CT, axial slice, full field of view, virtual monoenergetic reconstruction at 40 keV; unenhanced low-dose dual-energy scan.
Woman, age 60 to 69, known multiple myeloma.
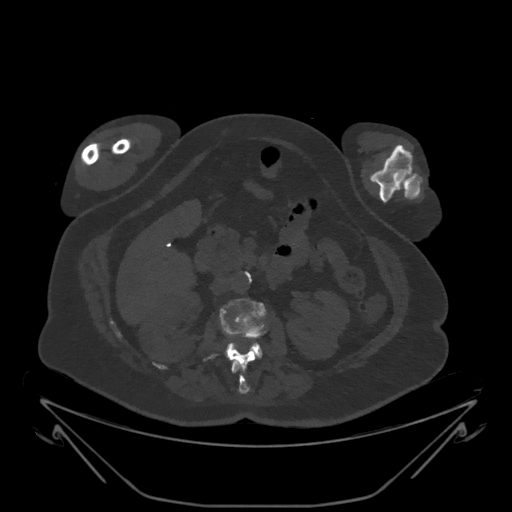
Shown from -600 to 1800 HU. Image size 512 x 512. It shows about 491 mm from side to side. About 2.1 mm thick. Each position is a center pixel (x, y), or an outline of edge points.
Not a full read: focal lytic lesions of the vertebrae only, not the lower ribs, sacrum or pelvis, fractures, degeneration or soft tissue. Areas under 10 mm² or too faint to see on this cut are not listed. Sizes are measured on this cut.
Region: lumbar spine.
Findings:
24 x 11 mm focal osteolytic lesion, at center (229, 318).
Total: one focal osteolytic lesion.